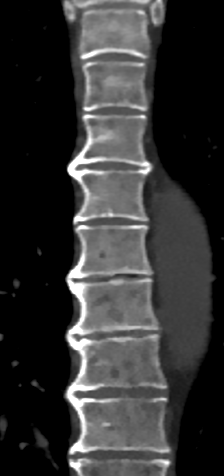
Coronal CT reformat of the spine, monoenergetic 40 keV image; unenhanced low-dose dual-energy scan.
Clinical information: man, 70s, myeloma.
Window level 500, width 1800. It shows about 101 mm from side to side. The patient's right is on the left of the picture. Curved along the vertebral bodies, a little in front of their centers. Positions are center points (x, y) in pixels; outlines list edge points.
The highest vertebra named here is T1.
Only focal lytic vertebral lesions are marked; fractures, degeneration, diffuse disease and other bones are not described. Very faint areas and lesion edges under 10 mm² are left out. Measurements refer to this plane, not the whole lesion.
Vertebrae in view: T1 to T10.
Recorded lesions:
| Label | Size on this cut | Position |
|---|---|---|
| focal osteolytic lesion | 5 mm | center (96, 83) |
| focal osteolytic lesion | 5 mm | center (102, 298) |